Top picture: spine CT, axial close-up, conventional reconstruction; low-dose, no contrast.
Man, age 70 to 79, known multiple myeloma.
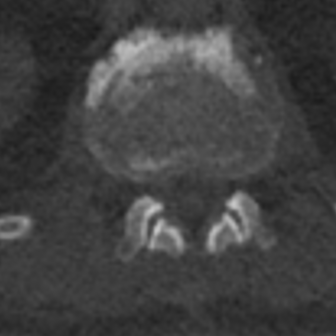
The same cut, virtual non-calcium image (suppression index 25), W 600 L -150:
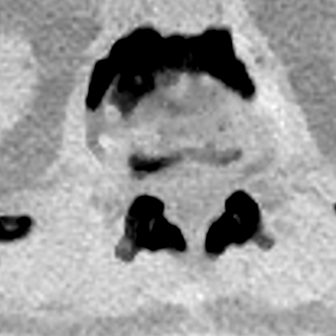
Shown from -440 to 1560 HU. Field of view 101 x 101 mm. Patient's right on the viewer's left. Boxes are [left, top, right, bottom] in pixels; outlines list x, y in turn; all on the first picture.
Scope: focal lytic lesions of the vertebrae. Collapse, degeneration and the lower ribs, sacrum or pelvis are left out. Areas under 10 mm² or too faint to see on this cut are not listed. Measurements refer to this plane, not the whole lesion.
Region: thoracic and lumbar spine.
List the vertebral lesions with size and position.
No lytic lesion was outlined on this cut.